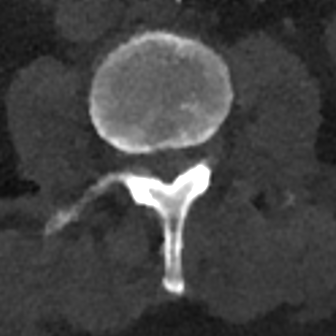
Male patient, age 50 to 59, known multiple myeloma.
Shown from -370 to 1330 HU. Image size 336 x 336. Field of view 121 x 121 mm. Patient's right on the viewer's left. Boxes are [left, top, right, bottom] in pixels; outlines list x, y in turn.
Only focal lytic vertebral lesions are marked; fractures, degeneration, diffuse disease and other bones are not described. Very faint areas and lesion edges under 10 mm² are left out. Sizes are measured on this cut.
Axial CT of the spine, zoomed in, virtual monoenergetic reconstruction at 40 keV; non-contrast, dual-layer spectral CT.
Lumbar spine.
Vertebra: [46, 32, 232, 293].
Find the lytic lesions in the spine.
No focal lytic lesion is marked on this image.